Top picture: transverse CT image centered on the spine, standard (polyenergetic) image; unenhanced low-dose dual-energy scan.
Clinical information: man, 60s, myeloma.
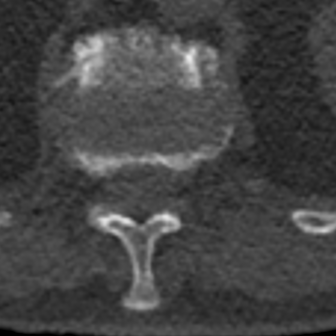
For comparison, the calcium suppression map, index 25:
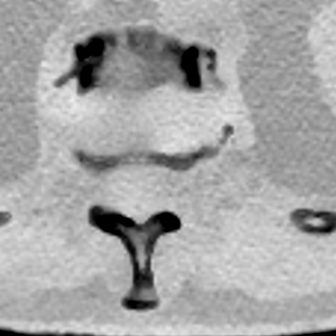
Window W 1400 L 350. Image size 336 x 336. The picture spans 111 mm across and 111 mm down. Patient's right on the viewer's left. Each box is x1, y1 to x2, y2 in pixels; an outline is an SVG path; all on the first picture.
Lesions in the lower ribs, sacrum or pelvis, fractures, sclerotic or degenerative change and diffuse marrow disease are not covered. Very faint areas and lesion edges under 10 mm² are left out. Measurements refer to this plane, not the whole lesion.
The slice lies in the thoracic and lumbar spine.
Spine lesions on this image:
No focal lytic lesion is marked on this image.